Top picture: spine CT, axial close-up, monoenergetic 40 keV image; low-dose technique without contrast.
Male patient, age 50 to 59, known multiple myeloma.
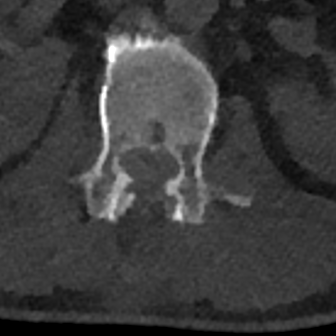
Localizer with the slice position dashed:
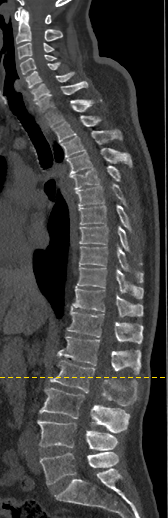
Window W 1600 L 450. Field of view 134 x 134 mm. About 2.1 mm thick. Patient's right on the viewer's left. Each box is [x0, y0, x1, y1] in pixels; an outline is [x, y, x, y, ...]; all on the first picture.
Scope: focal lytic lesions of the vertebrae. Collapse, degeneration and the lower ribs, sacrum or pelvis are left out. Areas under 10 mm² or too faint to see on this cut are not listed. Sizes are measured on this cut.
Levels in the slice: L1 and L2.
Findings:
No focal lytic lesion is marked on this image.